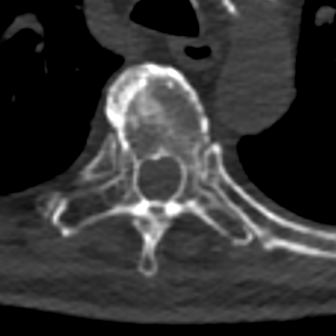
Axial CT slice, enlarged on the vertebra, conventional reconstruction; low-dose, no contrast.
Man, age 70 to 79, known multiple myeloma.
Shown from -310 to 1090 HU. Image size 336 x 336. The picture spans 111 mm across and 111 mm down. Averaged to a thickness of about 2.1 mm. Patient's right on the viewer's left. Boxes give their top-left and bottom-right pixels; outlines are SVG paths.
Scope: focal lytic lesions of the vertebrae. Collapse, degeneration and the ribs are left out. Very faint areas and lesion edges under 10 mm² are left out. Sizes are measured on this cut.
Region: thoracic spine.
Lesions:
No focal lytic lesion is marked on this image.